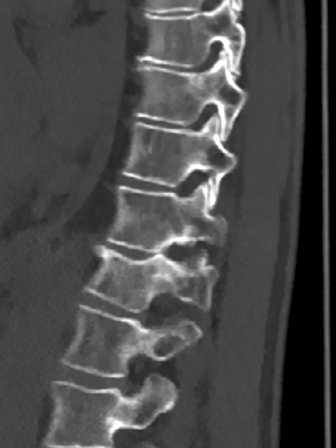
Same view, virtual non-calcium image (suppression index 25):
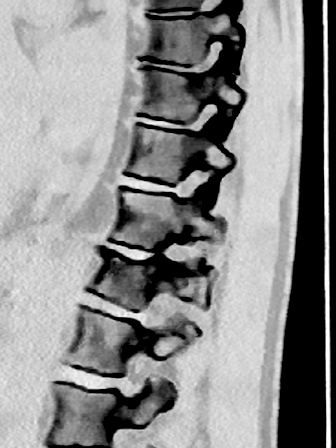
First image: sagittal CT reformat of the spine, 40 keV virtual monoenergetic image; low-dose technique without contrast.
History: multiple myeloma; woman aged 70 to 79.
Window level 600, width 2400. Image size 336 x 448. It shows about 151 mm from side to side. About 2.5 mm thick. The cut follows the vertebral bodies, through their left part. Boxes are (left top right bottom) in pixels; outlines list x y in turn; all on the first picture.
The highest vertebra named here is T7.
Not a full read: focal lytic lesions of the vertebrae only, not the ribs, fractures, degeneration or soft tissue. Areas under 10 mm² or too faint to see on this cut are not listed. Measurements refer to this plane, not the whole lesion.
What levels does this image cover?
The image shows T7 to L2.
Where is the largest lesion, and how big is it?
16 x 4 mm focal lytic lesion, at (80 321 92 355).
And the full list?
7 x 4 mm focal lytic lesion, at (143 130 151 144).
16 x 4 mm focal lytic lesion, at (80 321 92 355).
10 x 6 mm focal lytic lesion, at (104 329 116 351).